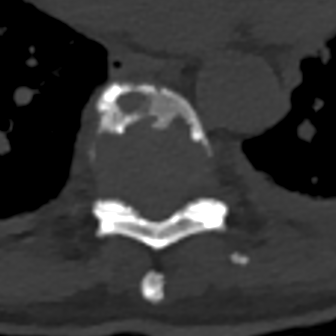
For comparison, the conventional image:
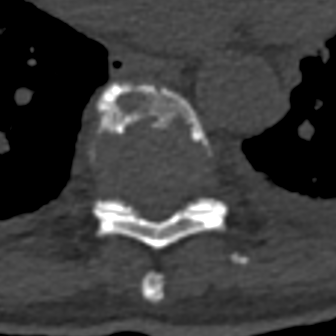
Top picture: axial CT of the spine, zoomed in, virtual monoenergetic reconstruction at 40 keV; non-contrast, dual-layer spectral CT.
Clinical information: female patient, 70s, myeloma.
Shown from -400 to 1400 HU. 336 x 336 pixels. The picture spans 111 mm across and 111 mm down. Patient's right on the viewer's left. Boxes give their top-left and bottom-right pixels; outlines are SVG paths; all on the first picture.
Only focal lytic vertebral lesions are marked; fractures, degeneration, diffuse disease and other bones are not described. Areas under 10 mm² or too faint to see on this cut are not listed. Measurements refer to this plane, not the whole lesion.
Region: thoracic spine.
The slice cuts parts of T8 and T9.
The vertebra's cross-section is at x1=93 y1=84 x2=245 y2=262.
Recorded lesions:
Lytic lesion, 37 mm, seen as 2 separate areas, of which the first was measured, outline M148 115L155 118L151 125L153 130H164L173 119L181 117L189 125L190 138L204 149L207 163L190 171L173 156L132 150L120 167L112 165L104 157L98 144L99 137L103 133L120 136L128 125Z and x1=117 y1=92 x2=148 y2=111.